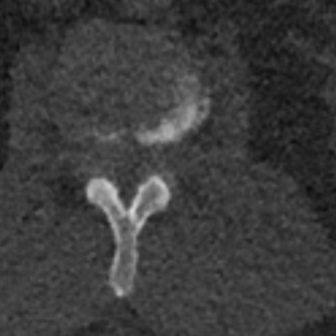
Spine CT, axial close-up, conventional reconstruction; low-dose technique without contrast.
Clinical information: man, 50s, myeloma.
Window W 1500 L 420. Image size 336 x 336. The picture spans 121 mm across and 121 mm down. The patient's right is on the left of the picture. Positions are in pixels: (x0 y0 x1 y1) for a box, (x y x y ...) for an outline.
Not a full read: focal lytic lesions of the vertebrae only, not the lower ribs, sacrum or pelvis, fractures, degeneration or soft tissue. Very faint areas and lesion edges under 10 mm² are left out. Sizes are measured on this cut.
Region: lumbar spine.
Vertebra: (85 79 208 297).
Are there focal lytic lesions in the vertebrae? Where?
No lytic lesion was outlined on this cut.